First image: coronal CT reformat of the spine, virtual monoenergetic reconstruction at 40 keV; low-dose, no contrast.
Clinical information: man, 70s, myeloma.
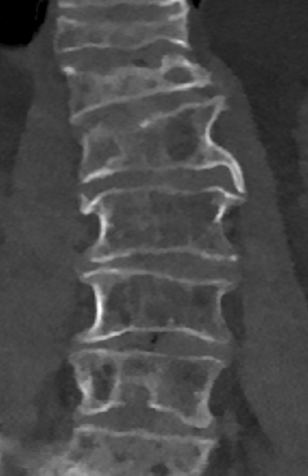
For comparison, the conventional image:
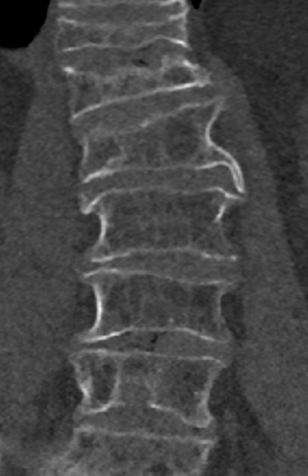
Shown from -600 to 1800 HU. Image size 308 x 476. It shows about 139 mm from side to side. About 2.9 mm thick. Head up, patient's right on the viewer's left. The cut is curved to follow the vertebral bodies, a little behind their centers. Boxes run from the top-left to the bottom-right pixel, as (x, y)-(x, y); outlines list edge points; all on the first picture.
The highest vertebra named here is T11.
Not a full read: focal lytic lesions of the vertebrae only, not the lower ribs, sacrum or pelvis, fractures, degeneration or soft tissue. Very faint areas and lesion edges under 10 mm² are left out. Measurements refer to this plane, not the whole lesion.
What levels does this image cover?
The image shows T11 to L5.
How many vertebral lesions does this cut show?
Twelve lytic lesions.
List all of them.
- Lytic lesion, 8 x 6 mm, at (60, 29)-(72, 45).
- Lytic lesion, 6 x 4 mm, at (88, 33)-(101, 42).
- Lytic lesion, 7 x 5 mm, at (119, 78)-(132, 89).
- Lytic lesion, 4 x 3 mm, at (147, 81)-(156, 87).
- Lytic lesion, 12 x 7 mm, at (164, 68)-(191, 82).
- Lytic lesion, 12 x 10 mm, at (91, 142)-(113, 166).
- Lytic lesion, 24 x 15 mm, at (166, 110)-(198, 160).
- Lytic lesion, 50 x 22 mm, outline (204, 194) (211, 196) (209, 203) (217, 209) (213, 220) (200, 234) (186, 235) (182, 242) (111, 241) (124, 237) (111, 215) (150, 205) (150, 195) (185, 197) (183, 202) (186, 204).
- Lytic lesion, 19 x 13 mm, outline (119, 284) (126, 284) (124, 288) (126, 299) (130, 302) (136, 302) (133, 302) (126, 307) (131, 316) (127, 325) (121, 322) (117, 312) (112, 312) (110, 314) (111, 318) (106, 320) (106, 317) (109, 315) (106, 306) (108, 295) (112, 288).
- Lytic lesion, 12 x 8 mm, at (193, 286)-(214, 306).
- Lytic lesion, 18 x 10 mm, at (93, 363)-(115, 400).
- Lytic lesion, 14 x 10 mm, outline (186, 364) (195, 364) (196, 372) (206, 376) (207, 378) (202, 385) (202, 388) (176, 377).